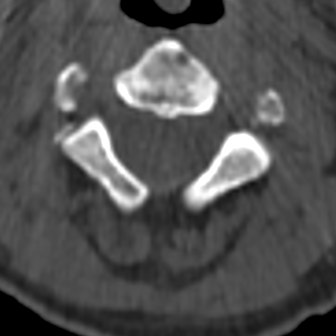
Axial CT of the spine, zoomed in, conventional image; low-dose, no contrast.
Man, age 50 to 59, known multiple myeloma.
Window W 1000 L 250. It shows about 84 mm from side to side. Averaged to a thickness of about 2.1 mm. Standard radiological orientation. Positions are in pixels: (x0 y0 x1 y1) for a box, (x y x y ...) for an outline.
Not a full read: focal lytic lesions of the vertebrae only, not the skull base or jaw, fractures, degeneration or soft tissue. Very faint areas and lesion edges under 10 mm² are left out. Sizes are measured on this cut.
Level: C2.
Vertebra: (54 41 283 210).
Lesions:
No focal lytic lesion is marked on this image.